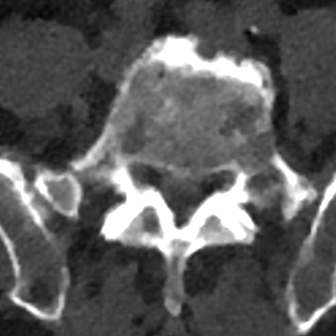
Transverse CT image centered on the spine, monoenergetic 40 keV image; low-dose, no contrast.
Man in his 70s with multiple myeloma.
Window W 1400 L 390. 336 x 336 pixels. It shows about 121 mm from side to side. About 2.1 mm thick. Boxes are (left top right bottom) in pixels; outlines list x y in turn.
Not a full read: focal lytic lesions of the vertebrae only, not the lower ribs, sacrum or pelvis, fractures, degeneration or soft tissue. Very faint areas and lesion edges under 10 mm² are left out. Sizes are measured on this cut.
Region: lumbar spine.
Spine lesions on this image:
14 x 8 mm focal lytic lesion, at (121 116 145 153). 17 x 10 mm focal lytic lesion, outline (234 102 249 108 258 108 260 112 246 131 234 128 228 136 225 136 219 133 219 130 232 114). Focal lytic lesion, 11 x 7 mm, at (252 132 272 161).
In all, three focal lytic lesions on this image. Largest: 17 x 10 mm.